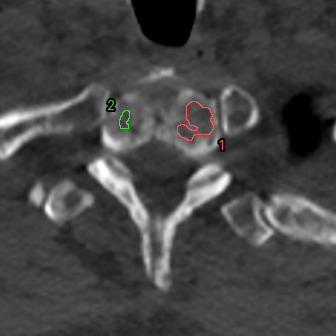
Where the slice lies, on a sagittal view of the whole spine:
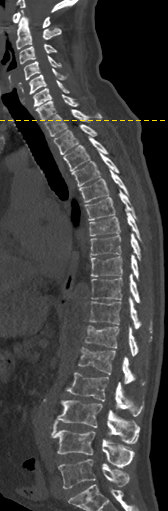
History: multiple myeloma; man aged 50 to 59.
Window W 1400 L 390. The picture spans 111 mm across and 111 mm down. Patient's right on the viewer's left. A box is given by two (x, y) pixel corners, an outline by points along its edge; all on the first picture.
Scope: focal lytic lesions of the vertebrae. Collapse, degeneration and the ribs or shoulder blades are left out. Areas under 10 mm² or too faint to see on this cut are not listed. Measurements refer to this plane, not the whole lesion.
First image: axial CT of the spine, zoomed in, standard (polyenergetic) image; low-dose, no contrast.
Levels in the slice: T1 and T2.
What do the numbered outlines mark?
1. 1.3 x 1.1 cm focal osteolytic lesion, at (178, 102)-(212, 139); attenuation near 90 HU.
2. 0.6 x 0.3 cm focal osteolytic lesion, at (120, 111)-(128, 127).